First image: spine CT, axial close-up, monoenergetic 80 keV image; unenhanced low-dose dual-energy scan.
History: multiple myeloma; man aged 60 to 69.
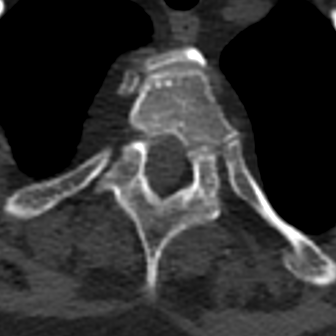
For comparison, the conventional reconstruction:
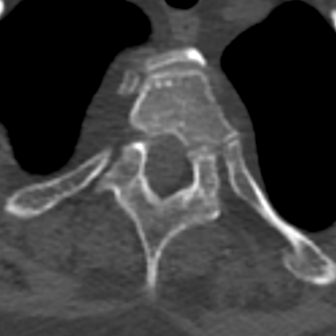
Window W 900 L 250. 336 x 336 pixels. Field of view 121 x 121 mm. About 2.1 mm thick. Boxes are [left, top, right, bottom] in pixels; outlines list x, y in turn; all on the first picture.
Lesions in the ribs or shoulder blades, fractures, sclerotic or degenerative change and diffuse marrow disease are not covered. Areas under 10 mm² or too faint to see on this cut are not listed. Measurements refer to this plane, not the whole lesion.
The slice lies in the thoracic spine.
Levels in the slice: T1, T2 and T3.
Recorded lesions:
No focal lytic lesion is marked on this image.